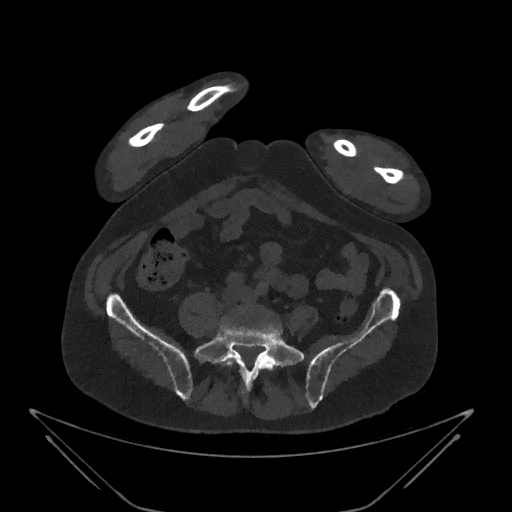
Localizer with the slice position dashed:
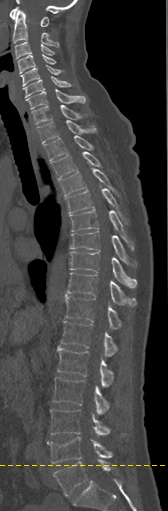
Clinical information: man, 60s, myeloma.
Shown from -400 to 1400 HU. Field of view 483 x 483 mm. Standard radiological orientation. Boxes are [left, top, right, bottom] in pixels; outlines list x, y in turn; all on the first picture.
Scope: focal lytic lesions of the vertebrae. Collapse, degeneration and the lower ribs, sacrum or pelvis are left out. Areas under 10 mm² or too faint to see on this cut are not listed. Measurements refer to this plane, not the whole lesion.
First image: CT, axial slice, full field of view, monoenergetic 40 keV image; low-dose technique without contrast.
The slice passes through L5.
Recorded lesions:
No focal lytic lesion is marked on this image.